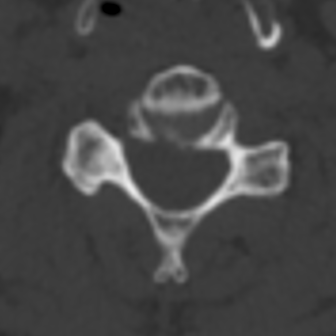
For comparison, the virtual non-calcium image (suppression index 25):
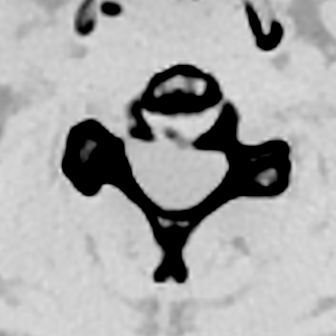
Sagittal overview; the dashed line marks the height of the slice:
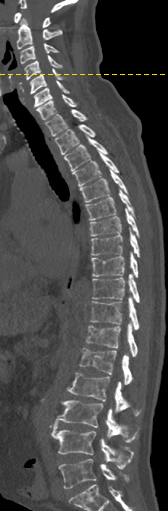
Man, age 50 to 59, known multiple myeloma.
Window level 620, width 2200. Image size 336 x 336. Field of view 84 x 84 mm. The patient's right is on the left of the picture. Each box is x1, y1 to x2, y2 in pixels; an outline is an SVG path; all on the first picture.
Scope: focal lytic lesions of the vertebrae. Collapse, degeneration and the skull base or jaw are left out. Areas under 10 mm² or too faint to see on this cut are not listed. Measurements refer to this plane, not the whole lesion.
Top picture: transverse CT image centered on the spine, conventional image; non-contrast, dual-layer spectral CT.
The slice cuts parts of C4 and C5.
Recorded lesions:
[{"label": "focal osteolytic lesion", "size": "0.5 x 0.3 cm", "location": "x1=166 y1=77 x2=187 y2=88"}]